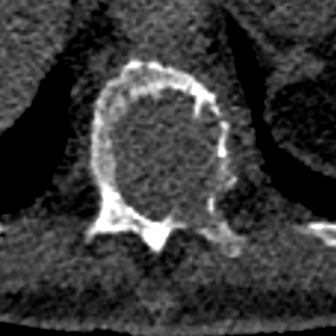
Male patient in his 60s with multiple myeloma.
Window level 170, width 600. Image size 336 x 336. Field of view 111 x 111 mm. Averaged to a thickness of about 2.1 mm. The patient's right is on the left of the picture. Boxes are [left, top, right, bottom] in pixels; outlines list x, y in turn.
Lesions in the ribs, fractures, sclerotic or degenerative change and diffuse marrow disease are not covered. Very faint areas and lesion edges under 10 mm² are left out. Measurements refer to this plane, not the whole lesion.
Axial CT slice, enlarged on the vertebra, conventional image; unenhanced low-dose dual-energy scan.
Thoracic spine.
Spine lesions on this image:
38 by 29 mm lytic lesion, outline [167, 89, 194, 99, 193, 121, 207, 121, 205, 111, 218, 120, 218, 139, 204, 166, 214, 169, 211, 179, 180, 169, 118, 166, 120, 158, 113, 153, 109, 136, 112, 126, 134, 101, 158, 100].
Total: one lytic lesion.